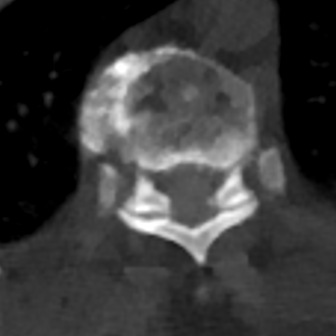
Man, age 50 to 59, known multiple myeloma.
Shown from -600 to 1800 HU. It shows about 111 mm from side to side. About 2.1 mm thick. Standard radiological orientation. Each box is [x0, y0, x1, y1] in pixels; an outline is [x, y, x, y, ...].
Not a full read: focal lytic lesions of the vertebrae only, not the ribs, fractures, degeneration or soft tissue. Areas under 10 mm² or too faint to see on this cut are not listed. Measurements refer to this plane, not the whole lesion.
Axial CT of the spine, zoomed in, monoenergetic 40 keV image; non-contrast, dual-layer spectral CT.
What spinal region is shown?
The slice lies in the thoracic spine.
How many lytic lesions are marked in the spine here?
Three focal osteolytic lesions.
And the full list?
- Focal osteolytic lesion, 13 mm, at [139, 75, 164, 112].
- Focal osteolytic lesion, 5 mm, at [204, 69, 215, 83].
- Focal osteolytic lesion, 6 mm, at [216, 93, 229, 109].